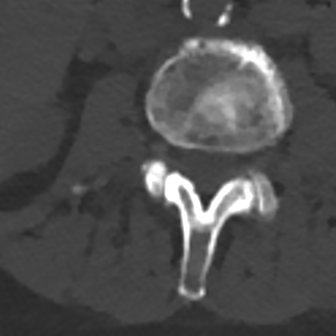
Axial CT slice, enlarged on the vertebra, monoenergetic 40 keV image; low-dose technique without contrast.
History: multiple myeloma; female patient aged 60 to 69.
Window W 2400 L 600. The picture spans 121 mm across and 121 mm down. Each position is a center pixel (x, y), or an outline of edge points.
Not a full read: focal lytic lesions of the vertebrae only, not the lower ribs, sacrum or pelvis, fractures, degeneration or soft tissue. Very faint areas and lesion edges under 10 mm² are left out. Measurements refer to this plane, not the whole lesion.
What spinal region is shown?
Lumbar spine.
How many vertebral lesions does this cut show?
One focal osteolytic lesion.
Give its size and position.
5 x 4 mm focal osteolytic lesion, at center (255, 119).